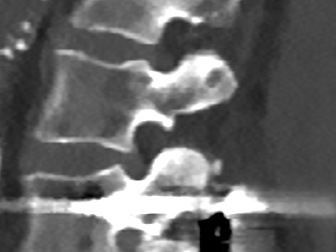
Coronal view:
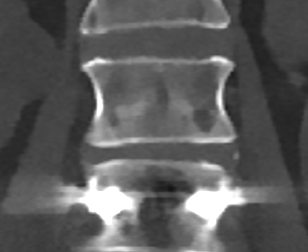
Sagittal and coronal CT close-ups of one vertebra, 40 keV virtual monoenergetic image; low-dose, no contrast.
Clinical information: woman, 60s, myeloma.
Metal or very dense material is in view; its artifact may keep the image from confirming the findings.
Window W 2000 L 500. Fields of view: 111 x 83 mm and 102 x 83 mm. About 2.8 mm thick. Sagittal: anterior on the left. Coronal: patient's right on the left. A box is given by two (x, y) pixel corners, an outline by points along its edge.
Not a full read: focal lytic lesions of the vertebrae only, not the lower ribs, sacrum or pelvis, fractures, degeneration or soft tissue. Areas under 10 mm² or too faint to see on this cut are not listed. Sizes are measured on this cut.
Lumbar spine.
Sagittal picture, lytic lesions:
[{"label": "focal lytic lesion", "size": "5 mm", "location": "(59, 122)-(69, 134)"},
{"label": "focal lytic lesion", "size": "11 mm", "location": "(99, 108)-(126, 137)"},
{"label": "focal lytic lesion", "size": "partly shown", "location": "(79, 235)-(92, 251)"}]
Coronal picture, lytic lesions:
[{"label": "focal lytic lesion", "size": "10 mm", "location": "(193, 101)-(215, 131)"}]
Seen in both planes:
Sagittal (99, 108)-(126, 137) matches coronal (193, 101)-(215, 131); AP 9 mm, transverse 7 mm, craniocaudal 10 mm.